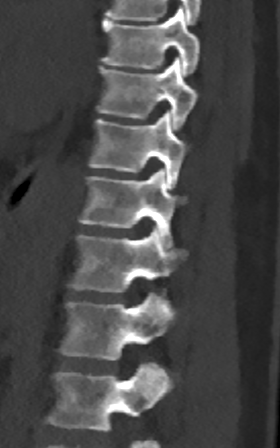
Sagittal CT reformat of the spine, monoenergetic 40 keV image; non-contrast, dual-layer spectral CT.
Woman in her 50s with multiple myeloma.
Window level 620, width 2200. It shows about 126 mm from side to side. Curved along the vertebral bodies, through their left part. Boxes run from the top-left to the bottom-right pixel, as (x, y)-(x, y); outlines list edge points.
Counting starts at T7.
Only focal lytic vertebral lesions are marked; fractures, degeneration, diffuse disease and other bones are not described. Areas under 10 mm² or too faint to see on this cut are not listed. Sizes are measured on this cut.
Levels shown: T7 to L3.
Vertebrae:
T7: (107, 0)-(201, 24)
T8: (103, 9)-(199, 74)
T9: (96, 58)-(197, 128)
T10: (89, 113)-(184, 187)
T11: (79, 170)-(176, 247)
T12: (70, 231)-(184, 292)
L1: (61, 294)-(172, 359)
L2: (46, 363)-(168, 430)
L3: (50, 441)-(158, 447)
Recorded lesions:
5 by 3 mm focal osteolytic lesion, at (154, 5)-(163, 12).
Total: one focal osteolytic lesion.